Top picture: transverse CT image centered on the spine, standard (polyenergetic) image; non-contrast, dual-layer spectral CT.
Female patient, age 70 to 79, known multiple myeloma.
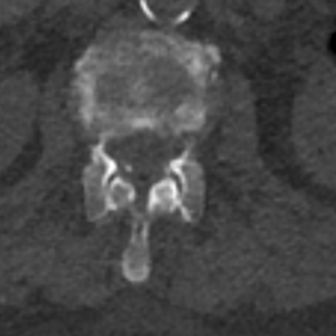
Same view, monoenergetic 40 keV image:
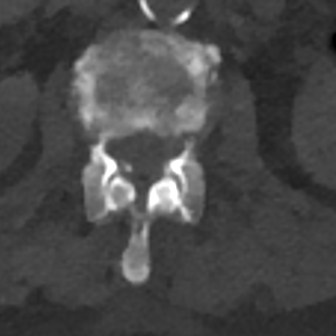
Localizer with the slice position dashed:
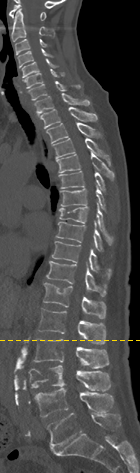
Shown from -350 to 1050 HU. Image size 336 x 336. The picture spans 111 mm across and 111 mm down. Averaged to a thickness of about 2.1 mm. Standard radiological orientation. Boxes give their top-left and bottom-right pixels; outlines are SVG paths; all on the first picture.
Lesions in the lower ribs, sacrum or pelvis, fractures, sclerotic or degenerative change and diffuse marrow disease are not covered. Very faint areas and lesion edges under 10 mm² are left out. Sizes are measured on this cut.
The slice cuts parts of L1 and L2.
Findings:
No lytic lesion was outlined on this cut.